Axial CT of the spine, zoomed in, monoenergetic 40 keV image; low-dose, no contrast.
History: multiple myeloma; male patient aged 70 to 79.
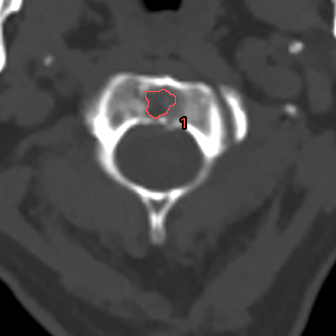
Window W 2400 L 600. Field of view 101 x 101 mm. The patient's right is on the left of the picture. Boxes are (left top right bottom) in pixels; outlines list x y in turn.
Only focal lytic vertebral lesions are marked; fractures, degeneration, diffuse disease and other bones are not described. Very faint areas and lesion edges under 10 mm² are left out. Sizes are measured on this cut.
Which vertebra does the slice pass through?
Levels in the slice: C1 and C2.
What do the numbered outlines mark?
1. Focal lytic lesion, 9 by 8 mm, at (146 90 174 117).